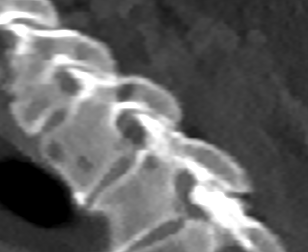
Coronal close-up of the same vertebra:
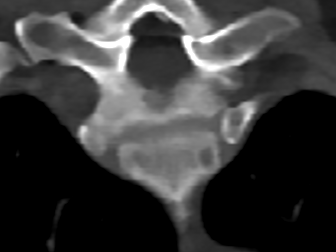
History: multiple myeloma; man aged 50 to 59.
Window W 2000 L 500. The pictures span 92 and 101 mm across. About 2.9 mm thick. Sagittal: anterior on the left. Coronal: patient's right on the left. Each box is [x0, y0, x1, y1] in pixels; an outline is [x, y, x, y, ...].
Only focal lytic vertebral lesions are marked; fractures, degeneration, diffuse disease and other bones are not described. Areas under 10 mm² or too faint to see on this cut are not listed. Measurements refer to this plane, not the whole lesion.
Two enlarged CT reformats of a vertebra, sagittal then coronal, virtual monoenergetic reconstruction at 40 keV; low-dose technique without contrast.
The pictures show the cervical and thoracic spine.
The pictures are centered on T2. Also in view: C7, T1, T3 and T4.
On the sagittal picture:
Focal osteolytic lesion, 7 by 4 mm, at [48, 141, 63, 161].
Focal osteolytic lesion, 5 by 3 mm, at [78, 157, 91, 171].
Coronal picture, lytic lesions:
- Focal osteolytic lesion, 5 by 4 mm, at [198, 148, 213, 165].
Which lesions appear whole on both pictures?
Sagittal [48, 141, 63, 161] matches coronal [198, 148, 213, 165].